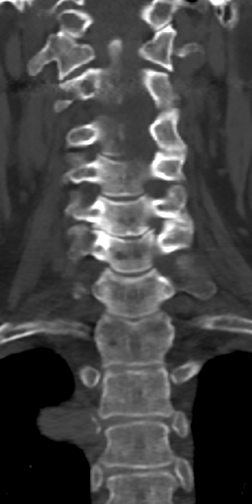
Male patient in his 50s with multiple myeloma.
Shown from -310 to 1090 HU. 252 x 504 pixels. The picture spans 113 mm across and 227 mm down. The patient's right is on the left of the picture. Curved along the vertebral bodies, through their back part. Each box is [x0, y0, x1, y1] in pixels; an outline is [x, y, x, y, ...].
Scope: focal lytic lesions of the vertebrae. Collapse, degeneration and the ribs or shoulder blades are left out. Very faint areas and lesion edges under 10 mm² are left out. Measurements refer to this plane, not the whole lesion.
Coronal CT reformat of the spine, standard (polyenergetic) image; low-dose, no contrast.
Vertebrae in view: C1 to T4.
Recorded lesions:
[{"label": "osteolytic lesion", "size": "6 by 5 mm", "location": "[81, 80, 93, 92]"},
{"label": "osteolytic lesion", "size": "12 by 10 mm", "location": "seen as 2 separate areas, of which the first was measured, [103, 322, 125, 345] and [148, 323, 163, 331]"}]